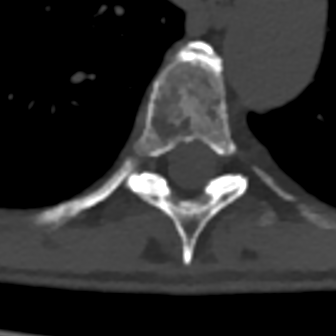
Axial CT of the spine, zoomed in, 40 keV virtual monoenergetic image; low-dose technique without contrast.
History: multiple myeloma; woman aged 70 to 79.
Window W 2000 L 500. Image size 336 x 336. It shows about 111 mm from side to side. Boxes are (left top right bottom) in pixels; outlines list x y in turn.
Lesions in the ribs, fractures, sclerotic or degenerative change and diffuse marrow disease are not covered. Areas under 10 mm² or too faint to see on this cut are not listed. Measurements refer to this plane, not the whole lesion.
Region: thoracic spine.
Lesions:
1.2 x 0.7 cm focal lytic lesion, at (152 116 187 138).
In all, one focal lytic lesion on this image.